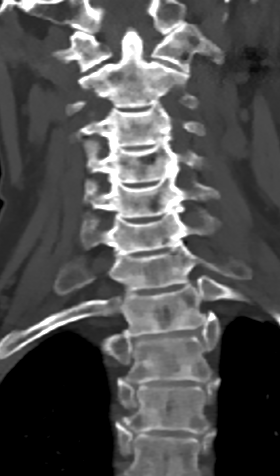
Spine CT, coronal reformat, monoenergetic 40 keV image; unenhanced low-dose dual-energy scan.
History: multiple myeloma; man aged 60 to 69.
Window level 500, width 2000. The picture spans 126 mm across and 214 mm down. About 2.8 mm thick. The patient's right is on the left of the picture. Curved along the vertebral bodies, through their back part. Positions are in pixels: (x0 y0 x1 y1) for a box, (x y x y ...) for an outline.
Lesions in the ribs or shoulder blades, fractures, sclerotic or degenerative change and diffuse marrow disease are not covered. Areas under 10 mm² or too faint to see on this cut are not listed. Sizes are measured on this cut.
Vertebrae in view: C1 to T4.
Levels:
C1: (55 23 224 72); C2: (68 31 196 112); C3: (73 102 203 146); C4: (85 136 202 183); C5: (84 168 218 218); C6: (80 206 219 253); C7: (55 242 249 294); T1: (122 283 203 336); T2: (128 337 211 382); T3: (126 387 207 433); T4: (125 434 201 475)
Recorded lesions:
Lytic lesion, 6 x 5 mm, at (109 72 121 84). Lytic lesion, 8 x 5 mm, at (139 153 156 164). Lytic lesion, 8 x 5 mm, at (150 195 160 211). 8 x 5 mm lytic lesion, at (159 308 169 326). Lytic lesion, 5 x 3 mm, at (133 415 140 425).
Summary: five lytic lesions.